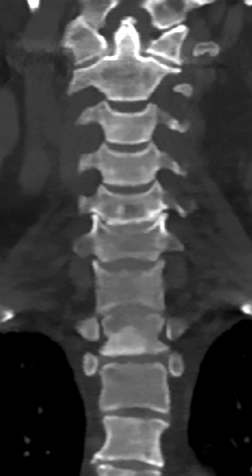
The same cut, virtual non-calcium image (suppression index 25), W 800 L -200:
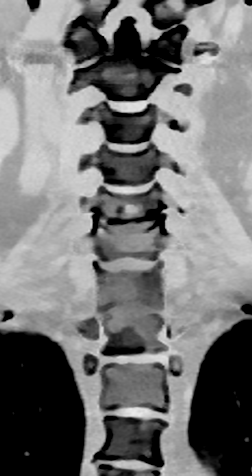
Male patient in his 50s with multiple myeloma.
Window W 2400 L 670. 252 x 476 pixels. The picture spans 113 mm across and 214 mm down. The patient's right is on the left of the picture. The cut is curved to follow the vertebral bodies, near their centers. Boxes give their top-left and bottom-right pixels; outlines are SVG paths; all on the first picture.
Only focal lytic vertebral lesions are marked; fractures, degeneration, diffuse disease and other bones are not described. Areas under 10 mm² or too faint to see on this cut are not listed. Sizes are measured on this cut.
Top picture: spine CT, coronal reformat, monoenergetic 40 keV image; unenhanced low-dose dual-energy scan.
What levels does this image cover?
Vertebrae in view: C1 to T4.
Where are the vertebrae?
C1: x1=62 y1=16 x2=218 y2=65; C2: x1=71 y1=17 x2=192 y2=100; C3: x1=78 y1=101 x2=188 y2=143; C4: x1=78 y1=143 x2=183 y2=185; C5: x1=80 y1=181 x2=191 y2=224; C6: x1=73 y1=214 x2=183 y2=262; C7: x1=93 y1=262 x2=163 y2=310; T1: x1=99 y1=313 x2=168 y2=355; T2: x1=99 y1=364 x2=170 y2=411; T3: x1=93 y1=416 x2=168 y2=465; T4: x1=97 y1=465 x2=159 y2=475
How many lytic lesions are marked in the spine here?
Two focal lytic lesions.
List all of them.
- Focal lytic lesion, 6 x 4 mm, at x1=125 y1=205 x2=137 y2=213.
- Focal lytic lesion, 8 x 5 mm, at x1=106 y1=317 x2=122 y2=327.